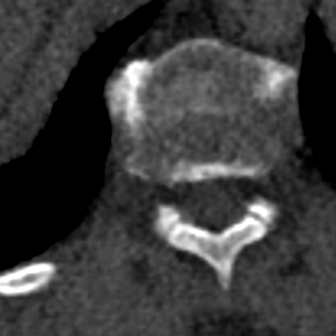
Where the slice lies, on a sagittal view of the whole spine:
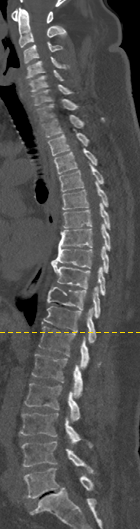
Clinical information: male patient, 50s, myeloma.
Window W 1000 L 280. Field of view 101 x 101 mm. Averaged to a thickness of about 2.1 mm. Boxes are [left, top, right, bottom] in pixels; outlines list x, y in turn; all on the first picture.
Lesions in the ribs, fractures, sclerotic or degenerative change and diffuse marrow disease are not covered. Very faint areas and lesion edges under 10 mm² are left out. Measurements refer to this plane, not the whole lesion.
Top picture: axial CT of the spine, zoomed in, conventional image; low-dose technique without contrast.
Levels in the slice: T11 and T12.
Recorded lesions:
| Finding | Size | Location |
|---|---|---|
| focal osteolytic lesion | 0.9 x 0.5 cm | seen as 2 separate areas, of which the first was measured, [182, 52, 210, 69] and [163, 68, 177, 83] |